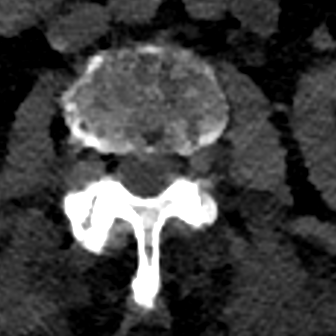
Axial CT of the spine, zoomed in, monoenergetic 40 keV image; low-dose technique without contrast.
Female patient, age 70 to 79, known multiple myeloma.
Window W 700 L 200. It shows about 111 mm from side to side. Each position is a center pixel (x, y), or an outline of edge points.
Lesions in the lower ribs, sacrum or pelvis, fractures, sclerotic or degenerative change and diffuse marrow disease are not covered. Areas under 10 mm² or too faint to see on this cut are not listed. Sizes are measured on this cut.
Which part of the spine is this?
The slice lies in the lumbar spine.
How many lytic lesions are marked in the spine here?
One focal osteolytic lesion.
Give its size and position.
- 1.0 x 0.9 cm focal osteolytic lesion, at center (173, 91).